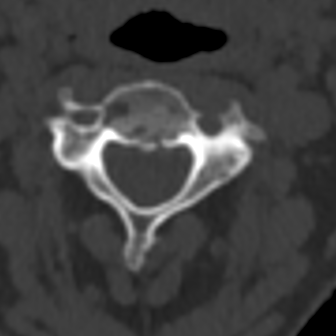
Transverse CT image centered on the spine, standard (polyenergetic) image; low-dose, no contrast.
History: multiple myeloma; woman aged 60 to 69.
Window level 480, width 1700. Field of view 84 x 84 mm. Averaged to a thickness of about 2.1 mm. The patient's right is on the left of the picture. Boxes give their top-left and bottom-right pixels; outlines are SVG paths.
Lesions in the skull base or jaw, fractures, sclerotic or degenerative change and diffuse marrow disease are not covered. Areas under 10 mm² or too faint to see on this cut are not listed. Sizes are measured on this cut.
Cervical spine.
Vertebra: x1=48 y1=80 x2=266 y2=270.
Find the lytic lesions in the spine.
Osteolytic lesion, 6 mm, at x1=106 y1=102 x2=128 y2=120.
Total: one osteolytic lesion.